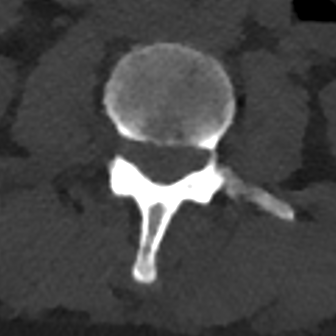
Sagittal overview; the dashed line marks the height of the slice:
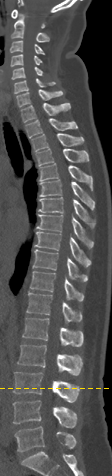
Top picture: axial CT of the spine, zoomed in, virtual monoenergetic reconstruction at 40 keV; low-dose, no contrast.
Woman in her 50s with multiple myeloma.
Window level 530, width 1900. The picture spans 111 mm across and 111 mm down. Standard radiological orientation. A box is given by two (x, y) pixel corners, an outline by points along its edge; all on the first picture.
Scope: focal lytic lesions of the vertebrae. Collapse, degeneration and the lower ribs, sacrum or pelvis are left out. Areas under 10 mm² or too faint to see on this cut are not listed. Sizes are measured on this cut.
This is L3.
Vertebra: (104, 43)-(292, 282).
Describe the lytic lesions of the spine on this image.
No lytic lesion was outlined on this cut.